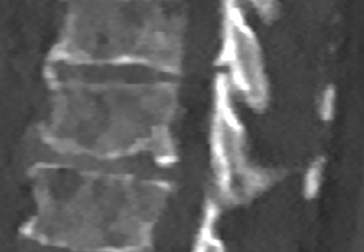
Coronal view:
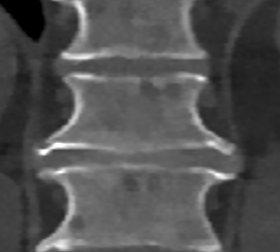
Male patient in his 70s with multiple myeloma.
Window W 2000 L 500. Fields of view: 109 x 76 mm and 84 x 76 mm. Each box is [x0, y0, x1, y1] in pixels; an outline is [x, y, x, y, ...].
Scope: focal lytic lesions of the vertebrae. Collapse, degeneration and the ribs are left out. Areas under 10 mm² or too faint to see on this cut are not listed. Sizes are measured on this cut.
Spine CT, one level in sagittal and coronal reformats, monoenergetic 40 keV image; unenhanced low-dose dual-energy scan.
The pictures show the thoracic spine.
The pictures are centered on T11. Also in view: T9, T10 and T12.
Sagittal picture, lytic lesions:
| Finding | Size | Location |
|---|---|---|
| focal osteolytic lesion | 8 mm | outline [127, 2, 133, 2, 135, 10, 140, 12, 139, 25, 128, 22, 120, 10] |
| focal osteolytic lesion | partly visible | outline [162, 0, 178, 0, 183, 4, 178, 13, 173, 13, 167, 19, 162, 12] |
| focal osteolytic lesion | 9 mm | [87, 93, 108, 113] |
| focal osteolytic lesion | 11 mm | outline [59, 168, 74, 170, 82, 179, 75, 193, 67, 200, 53, 198, 48, 186, 48, 177] |
| focal osteolytic lesion | 5 mm | [105, 234, 121, 245] |
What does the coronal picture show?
| Label | Size on this cut | Position |
|---|---|---|
| focal osteolytic lesion | 8 mm | seen as 2 separate areas, of which the first was measured, [140, 81, 160, 103] and [162, 87, 179, 98] |
| focal osteolytic lesion | 6 mm | [124, 173, 136, 190] |
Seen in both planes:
Sagittal [48, 168, 82, 200] matches coronal [124, 173, 136, 190]; AP 10 mm, transverse 4 mm, craniocaudal 10 mm.